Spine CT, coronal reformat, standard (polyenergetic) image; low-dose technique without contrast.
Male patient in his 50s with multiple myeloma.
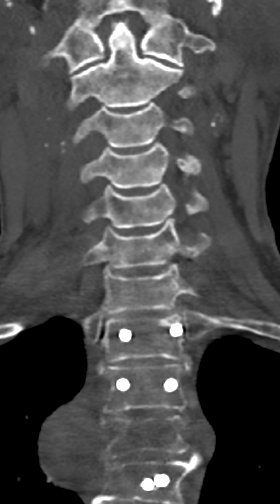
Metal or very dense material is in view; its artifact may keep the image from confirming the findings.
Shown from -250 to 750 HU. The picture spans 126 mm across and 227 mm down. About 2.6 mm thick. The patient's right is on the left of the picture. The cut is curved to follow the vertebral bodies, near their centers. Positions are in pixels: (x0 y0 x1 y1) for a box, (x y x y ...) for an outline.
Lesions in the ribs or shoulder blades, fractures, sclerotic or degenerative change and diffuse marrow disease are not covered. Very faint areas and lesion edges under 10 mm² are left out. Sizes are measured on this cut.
Vertebrae in view: C1 to T4.
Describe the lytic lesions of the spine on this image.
Focal osteolytic lesion, 11 mm, at (110 198 130 213); mean about 90 HU.
Total: one focal osteolytic lesion.